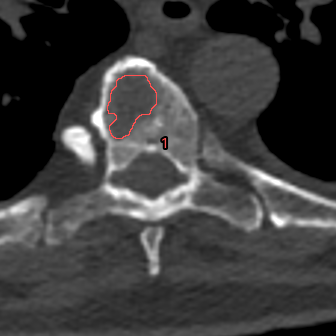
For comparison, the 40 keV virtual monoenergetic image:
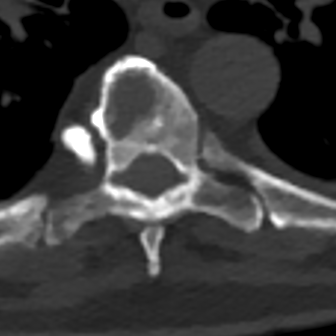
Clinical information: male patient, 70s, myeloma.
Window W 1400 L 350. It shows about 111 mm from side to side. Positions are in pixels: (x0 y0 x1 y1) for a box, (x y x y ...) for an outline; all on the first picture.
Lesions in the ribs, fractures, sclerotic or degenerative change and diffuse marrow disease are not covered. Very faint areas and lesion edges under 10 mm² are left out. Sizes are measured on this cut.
First image: axial CT of the spine, zoomed in, standard (polyenergetic) image; unenhanced low-dose dual-energy scan.
Thoracic spine.
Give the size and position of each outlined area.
1. 22 by 15 mm focal lytic lesion, at (108 76 155 137).